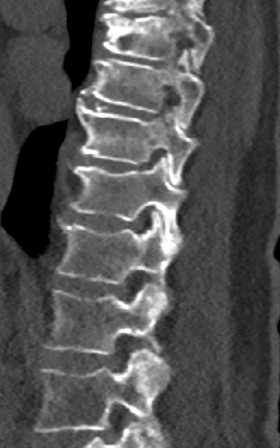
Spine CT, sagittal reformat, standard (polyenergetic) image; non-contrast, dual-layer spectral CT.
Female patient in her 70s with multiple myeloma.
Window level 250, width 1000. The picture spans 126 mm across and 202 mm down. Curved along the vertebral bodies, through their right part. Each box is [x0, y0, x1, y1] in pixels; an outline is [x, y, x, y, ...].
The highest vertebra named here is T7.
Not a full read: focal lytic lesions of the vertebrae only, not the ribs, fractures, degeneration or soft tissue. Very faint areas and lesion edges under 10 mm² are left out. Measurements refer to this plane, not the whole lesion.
The image shows T7 to L3.
Vertebrae:
T7: [107, 0, 204, 13]; T8: [102, 4, 214, 70]; T9: [81, 50, 203, 127]; T10: [76, 100, 199, 183]; T11: [72, 159, 186, 243]; T12: [56, 213, 179, 308]; L1: [46, 284, 162, 354]; L2: [35, 350, 168, 447]; L3: [84, 421, 147, 447]
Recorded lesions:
Lytic lesion, 8 x 6 mm, at [119, 34, 133, 49].
Lytic lesion, 20 x 16 mm, at [68, 385, 103, 424]; attenuation near 30 HU.
Lytic lesion, 8 x 6 mm, at [122, 385, 136, 400].